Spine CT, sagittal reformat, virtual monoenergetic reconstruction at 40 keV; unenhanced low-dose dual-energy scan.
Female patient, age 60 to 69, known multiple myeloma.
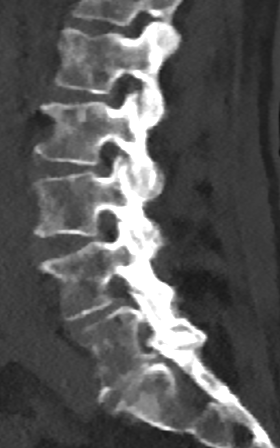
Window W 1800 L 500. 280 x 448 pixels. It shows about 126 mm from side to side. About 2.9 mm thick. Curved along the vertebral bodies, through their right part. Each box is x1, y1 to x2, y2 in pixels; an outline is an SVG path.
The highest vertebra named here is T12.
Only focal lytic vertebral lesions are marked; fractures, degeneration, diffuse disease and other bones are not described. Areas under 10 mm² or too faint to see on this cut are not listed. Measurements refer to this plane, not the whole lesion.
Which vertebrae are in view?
The image shows T12 to L5.
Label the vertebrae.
T12: x1=73 y1=0 x2=181 y2=52; L1: x1=55 y1=22 x2=165 y2=128; L2: x1=34 y1=94 x2=159 y2=201; L3: x1=34 y1=157 x2=161 y2=256; L4: x1=40 y1=221 x2=174 y2=320; L5: x1=81 y1=292 x2=204 y2=391
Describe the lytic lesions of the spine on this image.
10 by 6 mm lytic lesion, at x1=101 y1=3 x2=121 y2=17.
7 by 5 mm lytic lesion, at x1=93 y1=70 x2=108 y2=81.
6 by 2 mm lytic lesion, at x1=64 y1=110 x2=75 y2=115.
22 by 11 mm lytic lesion, at x1=53 y1=181 x2=85 y2=227.
22 by 18 mm lytic lesion, outline M100 250L102 251V260L107 268L102 274L87 277L88 280L96 282L98 293L93 297L79 285L84 270L80 267L75 271H68L66 266L71 262L87 261Z.